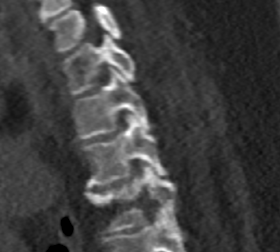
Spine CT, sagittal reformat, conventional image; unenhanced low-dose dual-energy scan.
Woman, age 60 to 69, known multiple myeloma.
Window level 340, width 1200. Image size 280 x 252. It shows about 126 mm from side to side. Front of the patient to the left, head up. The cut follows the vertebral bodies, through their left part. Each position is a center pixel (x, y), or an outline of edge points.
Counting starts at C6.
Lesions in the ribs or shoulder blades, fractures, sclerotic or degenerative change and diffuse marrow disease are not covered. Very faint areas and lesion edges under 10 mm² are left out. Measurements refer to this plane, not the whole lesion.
Levels shown: C6 to T5.
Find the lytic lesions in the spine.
Focal lytic lesion, 12 by 7 mm, at center (78, 70).